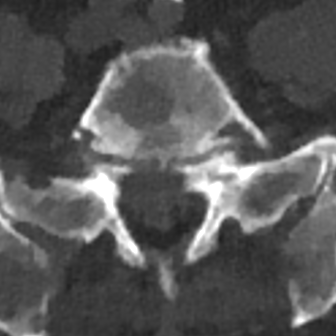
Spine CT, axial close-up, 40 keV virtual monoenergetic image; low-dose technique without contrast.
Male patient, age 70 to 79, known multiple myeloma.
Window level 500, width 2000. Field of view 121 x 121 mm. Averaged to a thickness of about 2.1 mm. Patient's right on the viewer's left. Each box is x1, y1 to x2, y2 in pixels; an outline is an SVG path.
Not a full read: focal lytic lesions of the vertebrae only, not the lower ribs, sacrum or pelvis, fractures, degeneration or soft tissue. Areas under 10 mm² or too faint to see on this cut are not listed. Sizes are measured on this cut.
Region: lumbar spine.
This is L5.
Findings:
| Label | Size on this cut | Position |
|---|---|---|
| lytic lesion | 24 by 18 mm | outline M138 73L146 81L162 89L168 97L174 98L165 120L157 123L149 121L141 128L129 125L118 112H111L107 107L113 92L123 88L126 80Z |